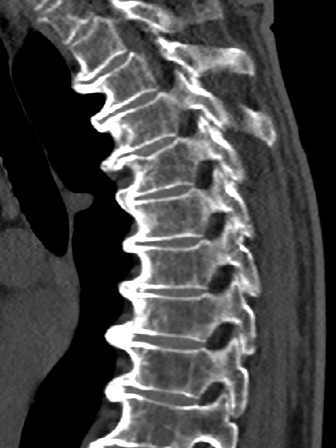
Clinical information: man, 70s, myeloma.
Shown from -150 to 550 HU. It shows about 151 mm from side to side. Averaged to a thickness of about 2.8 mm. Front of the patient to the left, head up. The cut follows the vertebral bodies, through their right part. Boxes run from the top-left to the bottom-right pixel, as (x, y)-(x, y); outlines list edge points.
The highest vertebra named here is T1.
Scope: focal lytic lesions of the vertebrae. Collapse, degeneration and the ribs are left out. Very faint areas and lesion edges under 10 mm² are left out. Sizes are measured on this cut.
Sagittal reconstruction of a spine CT, conventional reconstruction; unenhanced low-dose dual-energy scan.
Vertebrae in view: T1 to T10.
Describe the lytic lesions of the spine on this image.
1.0 x 0.9 cm focal osteolytic lesion, outline (157, 425) (161, 425) (172, 432) (172, 441) (167, 445) (157, 445) (153, 443) (152, 431).
Total: one focal osteolytic lesion.